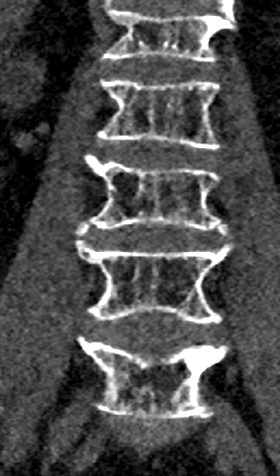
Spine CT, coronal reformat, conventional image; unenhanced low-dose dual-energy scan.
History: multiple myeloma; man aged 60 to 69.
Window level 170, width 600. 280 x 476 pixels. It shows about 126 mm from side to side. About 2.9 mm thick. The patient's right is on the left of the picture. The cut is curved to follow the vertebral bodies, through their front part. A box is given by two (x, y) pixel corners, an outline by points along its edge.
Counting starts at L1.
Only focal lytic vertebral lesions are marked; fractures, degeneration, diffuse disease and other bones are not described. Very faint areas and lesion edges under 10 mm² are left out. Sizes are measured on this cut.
Vertebrae in view: L1 to L5.
Findings:
Lytic lesion, 17 by 13 mm, outline (140, 21) (153, 22) (161, 25) (158, 36) (162, 39) (156, 49) (151, 49) (150, 44) (139, 39) (136, 43) (138, 47) (133, 50) (135, 45) (133, 33) (135, 31) (135, 25). 7 by 4 mm lytic lesion, at (178, 35)-(186, 49). Lytic lesion, 22 by 10 mm, seen as 3 separate areas, of which the first was measured, outline (193, 89) (196, 89) (199, 96) (201, 121) (196, 134) (189, 138) (185, 134) (179, 132) (178, 129) (187, 124) (183, 99) (185, 94), outline (159, 93) (166, 102) (164, 105) (164, 130) (161, 132) (156, 129) (155, 115) (156, 97) and (135, 106)-(149, 132). 23 by 15 mm lytic lesion, seen as 3 separate areas, of which the first was measured, outline (119, 172) (138, 178) (132, 202) (134, 203) (145, 197) (153, 202) (151, 210) (145, 211) (141, 209) (134, 216) (127, 216) (122, 212) (121, 208) (116, 204) (113, 195) (117, 191) (113, 183) (113, 177), outline (161, 182) (172, 183) (173, 198) (177, 201) (177, 207) (166, 214) (161, 211) (161, 206) (165, 203) (160, 199) (161, 192) (159, 186) and outline (192, 181) (196, 181) (199, 186) (199, 207) (195, 211) (192, 211) (188, 206) (189, 201) (185, 191). Lytic lesion, 23 by 18 mm, seen as 3 separate areas, of which the first was measured, outline (163, 258) (167, 260) (183, 259) (187, 267) (194, 267) (197, 270) (196, 274) (192, 276) (192, 287) (181, 292) (184, 298) (177, 305) (159, 304) (156, 298) (160, 279) (159, 262), outline (128, 257) (133, 257) (135, 260) (134, 274) (131, 279) (134, 300) (126, 305) (120, 302) (117, 294) (116, 287) (120, 286) (121, 283) (119, 281) (116, 283) (113, 281) (113, 274) (104, 262) (109, 261) (112, 264) (118, 260) (124, 261) and (139, 261)-(151, 282). Lytic lesion, 27 by 18 mm, seen as 4 separate areas, of which the first was measured, outline (178, 363) (185, 364) (188, 373) (171, 392) (168, 399) (170, 404) (157, 405) (153, 399) (154, 391) (150, 384) (137, 386) (130, 379) (132, 370) (138, 373) (155, 365) (173, 367), (115, 356)-(133, 369), (122, 387)-(132, 398) and (141, 396)-(149, 409).
Total: six lytic lesions. The largest measures 27 by 18 mm.